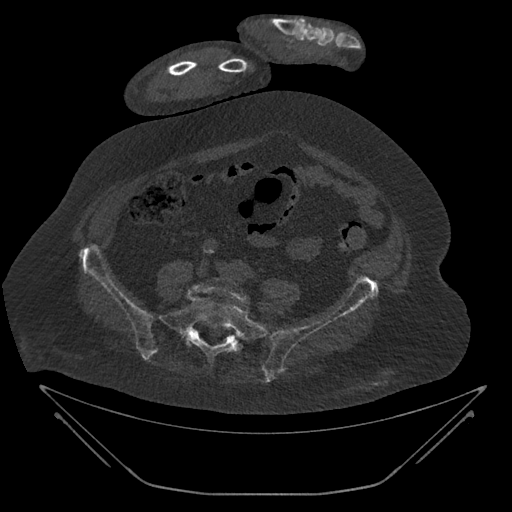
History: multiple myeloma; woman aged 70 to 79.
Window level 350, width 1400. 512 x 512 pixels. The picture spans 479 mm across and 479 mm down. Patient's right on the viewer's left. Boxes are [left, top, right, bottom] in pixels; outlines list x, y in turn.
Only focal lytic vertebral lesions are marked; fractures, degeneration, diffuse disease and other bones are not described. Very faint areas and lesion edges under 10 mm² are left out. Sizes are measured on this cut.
CT, axial slice, full field of view, standard (polyenergetic) image; low-dose technique without contrast.
Lumbar spine.
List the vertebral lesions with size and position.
No lytic lesion was outlined on this cut.